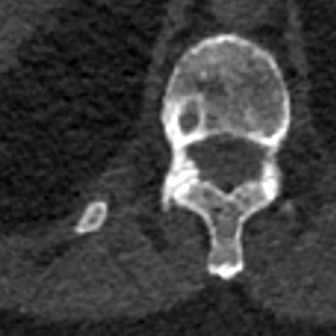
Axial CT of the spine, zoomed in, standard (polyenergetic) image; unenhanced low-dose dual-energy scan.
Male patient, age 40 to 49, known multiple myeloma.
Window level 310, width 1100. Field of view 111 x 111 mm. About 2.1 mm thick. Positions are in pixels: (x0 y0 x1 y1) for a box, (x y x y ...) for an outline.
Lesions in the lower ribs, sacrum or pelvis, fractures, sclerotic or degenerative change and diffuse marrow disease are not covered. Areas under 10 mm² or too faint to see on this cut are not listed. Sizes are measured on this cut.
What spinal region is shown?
Thoracic and lumbar spine.
Levels in the slice: T12 and L1.
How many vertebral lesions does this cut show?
One focal lytic lesion.
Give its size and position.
10 x 6 mm focal lytic lesion, at (195 78 222 95).